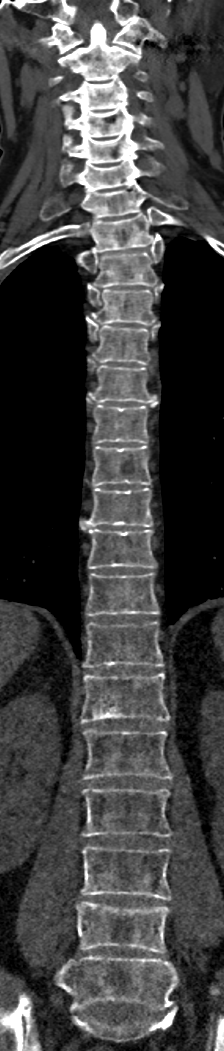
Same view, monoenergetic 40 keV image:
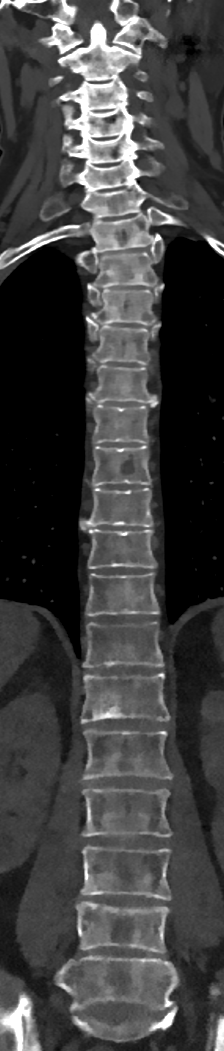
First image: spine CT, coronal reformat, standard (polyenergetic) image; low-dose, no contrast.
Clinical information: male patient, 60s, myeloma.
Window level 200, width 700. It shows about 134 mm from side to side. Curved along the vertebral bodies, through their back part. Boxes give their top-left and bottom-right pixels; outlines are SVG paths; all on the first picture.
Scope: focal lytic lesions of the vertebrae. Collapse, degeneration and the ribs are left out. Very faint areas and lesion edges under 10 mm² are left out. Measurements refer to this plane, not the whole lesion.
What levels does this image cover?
Levels shown: C1 to L5.
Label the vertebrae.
C1: x1=41 y1=17 x2=167 y2=53; C2: x1=50 y1=23 x2=146 y2=84; C3: x1=54 y1=76 x2=151 y2=109; C4: x1=63 y1=102 x2=150 y2=137; C5: x1=62 y1=126 x2=162 y2=163; C6: x1=59 y1=154 x2=163 y2=189; C7: x1=40 y1=182 x2=186 y2=220; T1: x1=91 y1=212 x2=151 y2=251; T2: x1=95 y1=253 x2=157 y2=286; T3: x1=94 y1=290 x2=154 y2=324; T4: x1=93 y1=326 x2=149 y2=363; T5: x1=92 y1=365 x2=151 y2=402; T6: x1=92 y1=406 x2=148 y2=442; T7: x1=92 y1=446 x2=151 y2=485; T8: x1=86 y1=488 x2=153 y2=526; T9: x1=88 y1=529 x2=156 y2=568; T10: x1=86 y1=573 x2=159 y2=615; T11: x1=83 y1=622 x2=164 y2=666; T12: x1=81 y1=673 x2=169 y2=722; L1: x1=83 y1=730 x2=171 y2=778; L2: x1=81 y1=789 x2=171 y2=836; L3: x1=81 y1=847 x2=170 y2=899; L4: x1=77 y1=902 x2=168 y2=951; L5: x1=56 y1=956 x2=178 y2=1009
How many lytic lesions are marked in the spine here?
14 focal lytic lesions.
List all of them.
- 0.6 x 0.5 cm focal lytic lesion, at x1=81 y1=54 x2=90 y2=63.
- 0.9 x 0.5 cm focal lytic lesion, at x1=103 y1=115 x2=116 y2=123.
- 0.8 x 0.5 cm focal lytic lesion, at x1=112 y1=146 x2=119 y2=158.
- 0.6 x 0.4 cm focal lytic lesion, at x1=118 y1=231 x2=126 y2=240.
- 0.5 x 0.3 cm focal lytic lesion, at x1=99 y1=312 x2=104 y2=319.
- 1.0 x 0.5 cm focal lytic lesion, at x1=97 y1=450 x2=107 y2=466.
- 1.4 x 0.8 cm focal lytic lesion, at x1=121 y1=454 x2=134 y2=475.
- 1.6 x 0.8 cm focal lytic lesion, at x1=93 y1=579 x2=107 y2=603.
- 0.6 x 0.3 cm focal lytic lesion, at x1=86 y1=710 x2=91 y2=718.
- 1.4 x 0.9 cm focal lytic lesion, at x1=92 y1=737 x2=106 y2=756.
- 1.1 x 0.6 cm focal lytic lesion, at x1=148 y1=814 x2=160 y2=830.
- 1.6 x 0.7 cm focal lytic lesion, at x1=149 y1=859 x2=160 y2=885.
- 1.6 x 1.2 cm focal lytic lesion, at x1=111 y1=920 x2=134 y2=941.
- 1.6 x 1.2 cm focal lytic lesion, at x1=105 y1=969 x2=131 y2=989.